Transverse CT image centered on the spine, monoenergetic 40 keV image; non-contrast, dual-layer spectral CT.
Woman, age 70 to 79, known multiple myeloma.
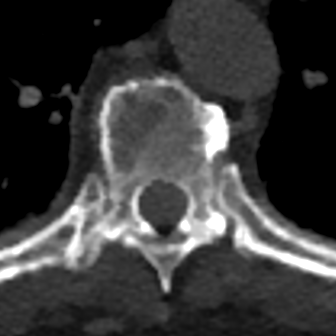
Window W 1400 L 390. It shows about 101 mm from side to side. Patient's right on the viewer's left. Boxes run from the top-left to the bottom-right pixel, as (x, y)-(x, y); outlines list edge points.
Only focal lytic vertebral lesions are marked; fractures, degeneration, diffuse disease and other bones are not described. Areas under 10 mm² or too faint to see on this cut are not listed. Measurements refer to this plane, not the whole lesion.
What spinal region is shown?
Region: thoracic spine.
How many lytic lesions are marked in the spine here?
One lytic lesion.
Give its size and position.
Lytic lesion, 24 mm, seen as 2 separate areas, of which the first was measured, outline (127, 96) (133, 96) (137, 102) (161, 102) (166, 106) (167, 112) (154, 123) (153, 130) (145, 135) (144, 145) (138, 149) (131, 168) (118, 169) (113, 161) (113, 149) (122, 143) (122, 139) (115, 137) (113, 130) (126, 109) and (164, 86)-(179, 101).